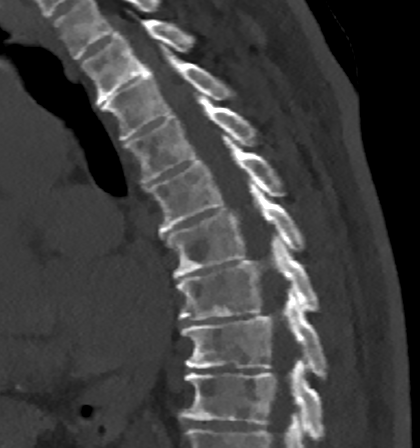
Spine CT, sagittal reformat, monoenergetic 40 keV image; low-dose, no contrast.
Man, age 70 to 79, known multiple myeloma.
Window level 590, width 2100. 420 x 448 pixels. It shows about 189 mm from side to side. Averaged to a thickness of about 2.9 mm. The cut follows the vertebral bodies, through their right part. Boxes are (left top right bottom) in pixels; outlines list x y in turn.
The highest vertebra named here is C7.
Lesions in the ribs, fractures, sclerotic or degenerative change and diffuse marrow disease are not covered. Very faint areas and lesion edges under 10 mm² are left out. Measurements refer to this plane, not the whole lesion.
The image shows C7 to T10.
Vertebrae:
C7: (35 0 63 15); T1: (54 0 157 57); T2: (81 19 192 103); T3: (102 51 231 138); T4: (126 98 257 182); T5: (146 137 283 234); T6: (164 185 303 277); T7: (178 238 316 318); T8: (182 291 325 377); T9: (182 360 322 439); T10: (187 416 303 447)
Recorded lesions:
Lytic lesion, 6 mm, at (95 59 105 69). 8 mm lytic lesion, at (148 138 157 155). 6 mm lytic lesion, at (156 186 168 197). 12 mm lytic lesion, at (189 238 207 261). Lytic lesion, 6 mm, at (193 285 201 297). 10 mm lytic lesion, at (213 329 220 350). 5 mm lytic lesion, at (240 353 249 363). Lytic lesion, 8 mm, at (200 380 216 395). 6 mm lytic lesion, at (237 408 249 418). Lytic lesion, 10 mm, at (245 380 255 399).
In all, ten lytic lesions on this image. Largest: 12 mm.